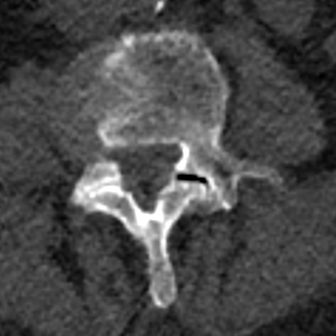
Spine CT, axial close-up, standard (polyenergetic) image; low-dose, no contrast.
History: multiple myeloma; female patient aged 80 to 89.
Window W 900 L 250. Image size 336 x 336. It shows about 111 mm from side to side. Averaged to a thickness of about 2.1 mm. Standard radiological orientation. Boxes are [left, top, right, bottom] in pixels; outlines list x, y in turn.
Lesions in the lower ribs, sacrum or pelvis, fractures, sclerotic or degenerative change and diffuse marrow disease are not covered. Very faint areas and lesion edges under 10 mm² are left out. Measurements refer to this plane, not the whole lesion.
The slice lies in the lumbar spine.
The slice cuts parts of L3 and L4.
The vertebra's cross-section is at [73, 33, 279, 208].
Findings:
- Focal lytic lesion, 9 x 5 mm, outline [153, 53, 173, 56, 176, 62, 169, 69, 164, 66, 151, 66].